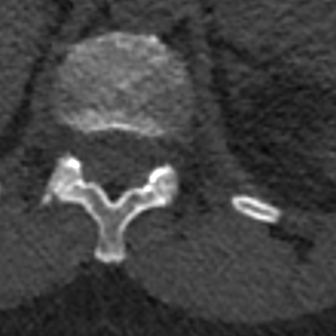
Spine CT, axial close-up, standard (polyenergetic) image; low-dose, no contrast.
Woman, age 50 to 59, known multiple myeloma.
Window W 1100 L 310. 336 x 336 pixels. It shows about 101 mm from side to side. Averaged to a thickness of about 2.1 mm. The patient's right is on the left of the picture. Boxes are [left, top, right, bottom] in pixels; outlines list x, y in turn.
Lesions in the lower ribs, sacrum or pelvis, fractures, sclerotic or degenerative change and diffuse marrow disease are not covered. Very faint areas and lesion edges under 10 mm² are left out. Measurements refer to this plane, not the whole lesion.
Thoracic and lumbar spine.
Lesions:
No lytic lesion is recorded on this cut.